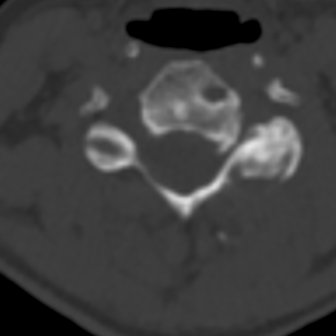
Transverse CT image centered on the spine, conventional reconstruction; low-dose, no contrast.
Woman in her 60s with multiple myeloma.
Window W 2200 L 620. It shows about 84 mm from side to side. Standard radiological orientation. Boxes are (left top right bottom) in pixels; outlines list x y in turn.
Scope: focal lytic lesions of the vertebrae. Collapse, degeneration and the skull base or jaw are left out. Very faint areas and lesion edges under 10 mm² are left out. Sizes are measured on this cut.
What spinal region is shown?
Region: cervical spine.
Levels in the slice: C4 and C5.
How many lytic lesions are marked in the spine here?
One focal osteolytic lesion.
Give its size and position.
- 0.4 x 0.4 cm focal osteolytic lesion, at (206 86 222 101).